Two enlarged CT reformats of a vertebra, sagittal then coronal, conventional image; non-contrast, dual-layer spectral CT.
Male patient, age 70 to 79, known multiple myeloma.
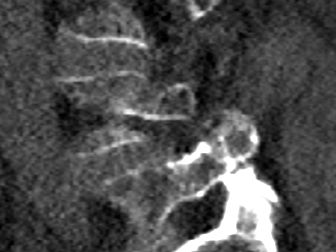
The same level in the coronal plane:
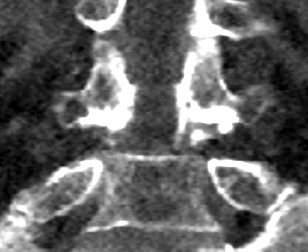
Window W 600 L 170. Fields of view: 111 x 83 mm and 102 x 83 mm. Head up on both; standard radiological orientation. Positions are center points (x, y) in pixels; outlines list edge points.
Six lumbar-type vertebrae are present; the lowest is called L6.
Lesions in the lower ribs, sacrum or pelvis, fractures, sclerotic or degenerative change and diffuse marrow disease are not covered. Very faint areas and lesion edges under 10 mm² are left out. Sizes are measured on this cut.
The pictures show the lumbar spine.
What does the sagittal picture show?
| Label | Size on this cut | Position |
|---|---|---|
| focal osteolytic lesion | 0.6 x 0.3 cm | center (94, 29) |
| focal osteolytic lesion | 0.9 x 0.7 cm | center (174, 102) |
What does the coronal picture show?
| Finding | Size | Location |
|---|---|---|
| focal osteolytic lesion | 0.8 x 0.6 cm | center (73, 110) |
| focal osteolytic lesion | 1.4 x 1.0 cm | center (154, 204) |
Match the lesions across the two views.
The lesion at center (174, 102) (sagittal) is the one at center (73, 110) (coronal): 8 mm front to back, 6 mm side to side, 8 mm tall.